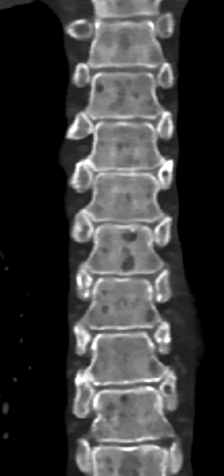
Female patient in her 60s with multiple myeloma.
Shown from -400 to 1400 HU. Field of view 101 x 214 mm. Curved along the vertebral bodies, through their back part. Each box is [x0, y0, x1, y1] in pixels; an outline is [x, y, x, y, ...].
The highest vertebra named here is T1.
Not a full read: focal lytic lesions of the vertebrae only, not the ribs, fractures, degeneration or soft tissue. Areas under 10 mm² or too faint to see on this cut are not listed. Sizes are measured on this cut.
Spine CT, coronal reformat, 40 keV virtual monoenergetic image; unenhanced low-dose dual-energy scan.
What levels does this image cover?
The image shows T1 to T10.
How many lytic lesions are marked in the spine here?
Five lytic lesions.
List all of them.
7 x 5 mm lytic lesion, at [122, 257, 134, 270].
6 x 5 mm lytic lesion, at [123, 232, 136, 243].
6 x 3 mm lytic lesion, at [147, 308, 153, 321].
5 x 3 mm lytic lesion, at [150, 361, 156, 370].
4 x 3 mm lytic lesion, at [106, 404, 113, 411].